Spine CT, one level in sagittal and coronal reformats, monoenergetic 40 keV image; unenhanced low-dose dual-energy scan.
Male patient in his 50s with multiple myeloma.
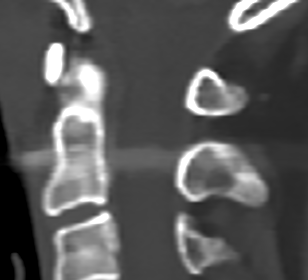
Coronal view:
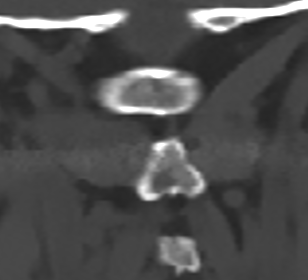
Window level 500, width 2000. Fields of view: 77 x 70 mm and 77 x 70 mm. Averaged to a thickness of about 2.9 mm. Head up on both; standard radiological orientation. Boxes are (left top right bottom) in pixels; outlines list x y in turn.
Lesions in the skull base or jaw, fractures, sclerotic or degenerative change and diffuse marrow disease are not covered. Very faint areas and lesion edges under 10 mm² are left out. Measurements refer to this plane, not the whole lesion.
The pictures show the cervical spine.
The pictures are centered on C2. Neighbors in view: C1 and C3.
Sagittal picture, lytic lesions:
Focal lytic lesion, 7 x 5 mm, at (206 168 232 186).
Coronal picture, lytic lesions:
Focal lytic lesion, 6 x 5 mm, at (153 170 175 189).
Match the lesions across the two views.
Sagittal (206 168 232 186) matches coronal (153 170 175 189).